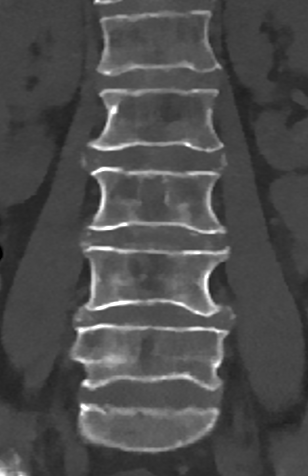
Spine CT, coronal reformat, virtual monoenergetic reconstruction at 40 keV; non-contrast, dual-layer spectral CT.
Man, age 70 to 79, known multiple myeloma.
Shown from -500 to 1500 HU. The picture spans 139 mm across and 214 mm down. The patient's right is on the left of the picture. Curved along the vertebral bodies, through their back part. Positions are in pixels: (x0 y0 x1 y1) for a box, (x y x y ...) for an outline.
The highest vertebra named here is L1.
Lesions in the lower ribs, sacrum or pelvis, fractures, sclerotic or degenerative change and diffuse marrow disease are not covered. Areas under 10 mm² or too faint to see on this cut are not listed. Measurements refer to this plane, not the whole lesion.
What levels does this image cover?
The image shows L1 to L5.
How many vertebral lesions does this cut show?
Two focal osteolytic lesions.
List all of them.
- Focal osteolytic lesion, 9 mm, at (161 108 180 121).
- Focal osteolytic lesion, 20 mm, at (144 177 162 219).